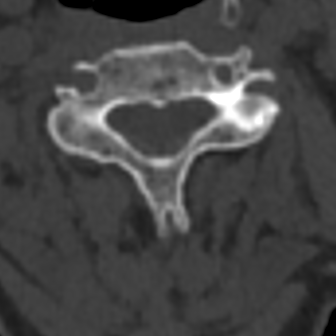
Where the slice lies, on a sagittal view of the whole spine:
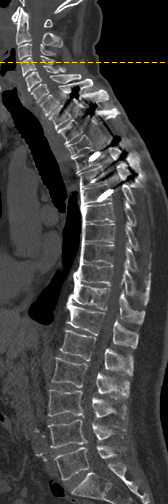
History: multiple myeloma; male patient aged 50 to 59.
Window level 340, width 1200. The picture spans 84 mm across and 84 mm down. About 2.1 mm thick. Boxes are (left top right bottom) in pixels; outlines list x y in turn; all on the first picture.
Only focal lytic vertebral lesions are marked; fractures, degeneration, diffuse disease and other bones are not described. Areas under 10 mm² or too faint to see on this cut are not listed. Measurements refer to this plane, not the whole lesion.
First image: spine CT, axial close-up, conventional reconstruction; unenhanced low-dose dual-energy scan.
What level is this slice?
This is C4.
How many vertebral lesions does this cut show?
No focal lytic lesion is marked on this image.